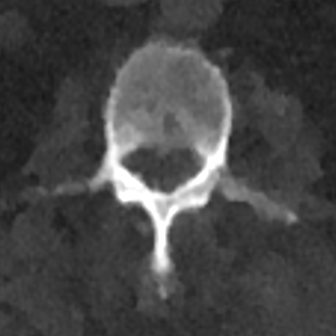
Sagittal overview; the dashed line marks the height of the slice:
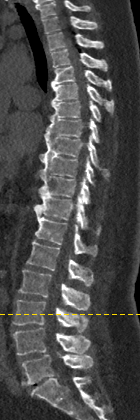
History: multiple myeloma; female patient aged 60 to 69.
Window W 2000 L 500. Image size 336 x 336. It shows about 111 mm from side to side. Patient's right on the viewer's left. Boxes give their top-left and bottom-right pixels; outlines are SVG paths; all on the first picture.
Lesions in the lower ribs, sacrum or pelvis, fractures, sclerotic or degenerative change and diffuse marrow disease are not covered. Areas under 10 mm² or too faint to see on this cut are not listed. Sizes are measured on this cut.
Top picture: axial CT slice, enlarged on the vertebra, virtual monoenergetic reconstruction at 40 keV; low-dose technique without contrast.
This is L3.
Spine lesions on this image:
No lytic lesion is recorded on this cut.